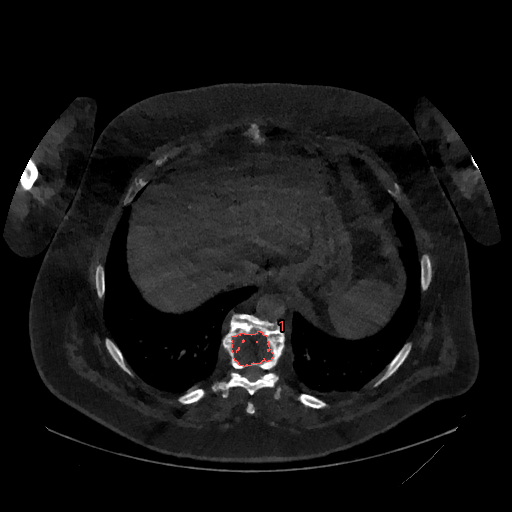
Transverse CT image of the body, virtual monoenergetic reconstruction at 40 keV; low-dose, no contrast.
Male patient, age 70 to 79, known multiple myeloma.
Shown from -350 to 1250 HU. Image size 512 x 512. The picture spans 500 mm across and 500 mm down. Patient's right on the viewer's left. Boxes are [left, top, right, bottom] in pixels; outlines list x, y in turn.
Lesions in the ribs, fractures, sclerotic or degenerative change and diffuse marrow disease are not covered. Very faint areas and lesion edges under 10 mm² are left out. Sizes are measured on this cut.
Thoracic spine.
The slice cuts parts of T9, T10 and T11.
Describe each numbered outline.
1. Focal osteolytic lesion, 4.4 x 3.1 cm, outline [258, 332, 266, 337, 268, 347, 266, 351, 268, 352, 270, 350, 272, 356, 267, 360, 263, 357, 259, 362, 253, 361, 250, 364, 240, 364, 234, 357, 232, 337, 240, 336, 241, 334, 251, 336].